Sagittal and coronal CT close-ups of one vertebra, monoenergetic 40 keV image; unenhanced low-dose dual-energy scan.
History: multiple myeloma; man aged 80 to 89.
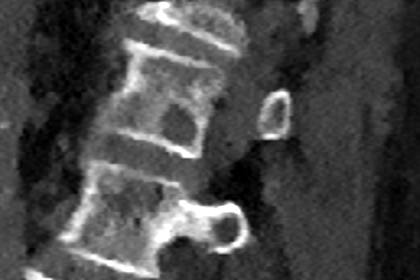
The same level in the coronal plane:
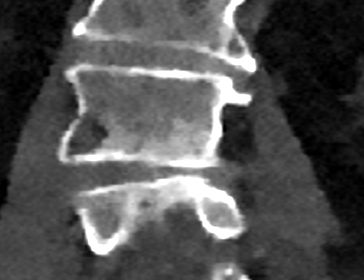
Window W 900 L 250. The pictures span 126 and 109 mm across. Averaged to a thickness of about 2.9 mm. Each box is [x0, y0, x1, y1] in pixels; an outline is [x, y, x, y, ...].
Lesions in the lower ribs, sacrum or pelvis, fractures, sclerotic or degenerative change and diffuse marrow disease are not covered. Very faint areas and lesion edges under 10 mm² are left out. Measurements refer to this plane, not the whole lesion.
Region: lumbar spine.
The pictures are centered on L2. Also in view: L1, L3 and L4.
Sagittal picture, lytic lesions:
Osteolytic lesion, 13 x 10 mm, at [161, 104, 194, 145]. 27 x 15 mm osteolytic lesion, outline [100, 186, 103, 186, 106, 192, 115, 194, 133, 193, 140, 204, 133, 204, 137, 211, 144, 210, 157, 195, 160, 197, 155, 212, 143, 214, 141, 227, 134, 224, 131, 215, 122, 217, 116, 211, 101, 234, 91, 232, 84, 240, 82, 237, 85, 223, 98, 208].
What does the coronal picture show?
Partly visible osteolytic lesion, at [183, 0, 203, 9]. 14 x 10 mm osteolytic lesion, at [68, 113, 107, 155].
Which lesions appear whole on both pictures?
Sagittal [161, 104, 194, 145] matches coronal [68, 113, 107, 155]; AP 10 mm, transverse 12 mm, craniocaudal 13 mm.